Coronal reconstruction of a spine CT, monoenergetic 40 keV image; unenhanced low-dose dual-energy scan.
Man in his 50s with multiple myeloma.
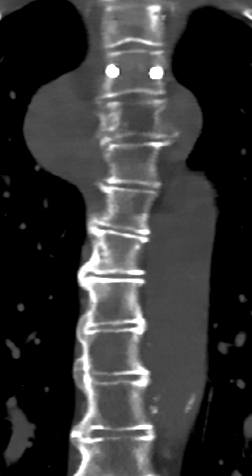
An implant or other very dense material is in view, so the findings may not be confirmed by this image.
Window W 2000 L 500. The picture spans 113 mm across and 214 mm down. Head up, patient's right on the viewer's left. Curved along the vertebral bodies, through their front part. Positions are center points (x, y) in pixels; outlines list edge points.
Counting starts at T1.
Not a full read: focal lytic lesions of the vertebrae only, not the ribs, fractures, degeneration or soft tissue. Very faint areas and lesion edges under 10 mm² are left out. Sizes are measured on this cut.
Levels shown: T1 to T10.
Lesions:
- 8 by 6 mm focal osteolytic lesion, at center (137, 80).
- 11 by 10 mm focal osteolytic lesion, at center (107, 308).
- 20 by 16 mm focal osteolytic lesion, at center (108, 351).
- 20 by 14 mm focal osteolytic lesion, at center (113, 404).
- 16 by 10 mm focal osteolytic lesion, at center (120, 456).